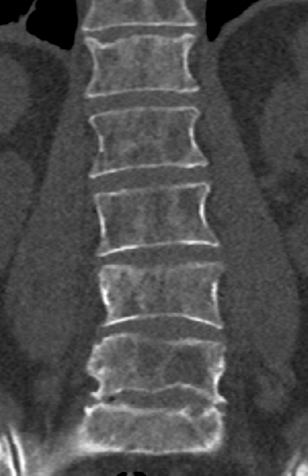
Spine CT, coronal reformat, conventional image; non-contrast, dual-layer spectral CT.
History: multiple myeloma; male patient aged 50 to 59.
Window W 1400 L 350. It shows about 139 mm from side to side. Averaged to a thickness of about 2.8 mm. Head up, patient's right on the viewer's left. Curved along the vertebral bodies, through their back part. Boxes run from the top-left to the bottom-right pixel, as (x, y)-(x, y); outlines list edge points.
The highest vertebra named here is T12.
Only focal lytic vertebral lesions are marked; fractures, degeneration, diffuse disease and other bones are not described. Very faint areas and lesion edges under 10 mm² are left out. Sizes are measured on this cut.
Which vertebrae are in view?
Levels shown: T12 to L5.
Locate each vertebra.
T12: (82, 0)-(196, 30)
L1: (84, 35)-(198, 97)
L2: (89, 107)-(206, 177)
L3: (93, 182)-(218, 256)
L4: (98, 262)-(224, 328)
L5: (84, 333)-(225, 403)
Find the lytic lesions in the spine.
- Lytic lesion, partly visible, at (123, 0)-(138, 17).
- Lytic lesion, partly visible, at (152, 0)-(177, 18).
- Lytic lesion, 1.3 x 0.9 cm, at (129, 144)-(155, 163).
- Lytic lesion, 2.3 x 1.0 cm, at (168, 111)-(190, 159).
- Lytic lesion, 1.8 x 1.2 cm, outline (113, 206) (120, 208) (120, 212) (124, 218) (119, 216) (118, 219) (123, 223) (128, 221) (128, 224) (132, 225) (134, 231) (119, 232) (116, 244) (110, 246) (107, 235) (107, 221) (113, 210).
- Lytic lesion, 1.6 x 0.7 cm, at (152, 192)-(167, 227).
- Lytic lesion, 1.4 x 0.9 cm, at (178, 188)-(198, 217).
- Lytic lesion, 1.4 x 0.8 cm, seen as 2 separate areas, of which the first was measured, (148, 297)-(179, 315) and (123, 293)-(140, 316).
- Lytic lesion, 1.6 x 1.2 cm, seen as 2 separate areas, of which the first was measured, (137, 343)-(163, 375) and (125, 339)-(134, 350).
- Lytic lesion, 2.2 x 1.8 cm, at (164, 347)-(206, 387).